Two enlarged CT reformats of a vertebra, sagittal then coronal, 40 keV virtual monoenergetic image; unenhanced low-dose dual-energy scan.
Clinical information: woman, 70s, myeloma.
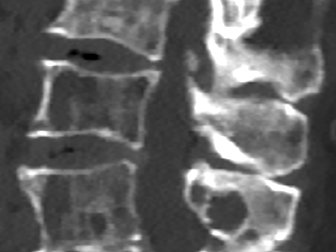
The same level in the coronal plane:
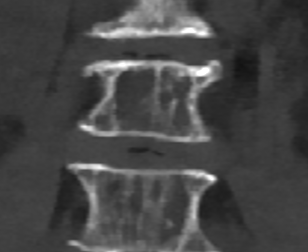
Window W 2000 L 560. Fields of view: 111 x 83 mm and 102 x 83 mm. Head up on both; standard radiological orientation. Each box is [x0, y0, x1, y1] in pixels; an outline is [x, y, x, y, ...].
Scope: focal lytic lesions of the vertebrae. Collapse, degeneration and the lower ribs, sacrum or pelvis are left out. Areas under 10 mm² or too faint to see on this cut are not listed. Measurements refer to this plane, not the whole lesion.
Lumbar spine.
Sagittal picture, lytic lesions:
- 22 mm osteolytic lesion, in 3 parts (size of the first), [49, 71, 99, 130], [123, 76, 146, 139] and [81, 112, 113, 126].
- 23 mm osteolytic lesion, in 3 parts (size of the first), [41, 175, 70, 245], [79, 212, 105, 237] and [112, 186, 125, 217].
- 5 mm osteolytic lesion, at [191, 188, 202, 201].
- 13 mm osteolytic lesion, at [208, 195, 247, 230].
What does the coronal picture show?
23 mm osteolytic lesion, in 2 parts (size of the first), [113, 69, 159, 130] and [160, 70, 189, 134].
21 mm osteolytic lesion, in 3 parts (size of the first), [104, 179, 142, 241], [159, 175, 189, 242] and [149, 180, 162, 198].